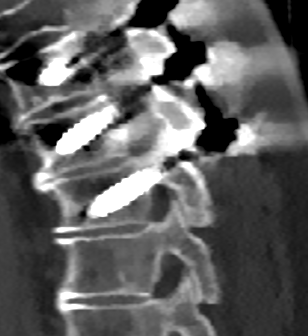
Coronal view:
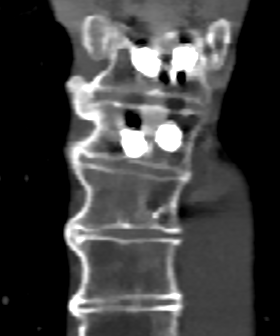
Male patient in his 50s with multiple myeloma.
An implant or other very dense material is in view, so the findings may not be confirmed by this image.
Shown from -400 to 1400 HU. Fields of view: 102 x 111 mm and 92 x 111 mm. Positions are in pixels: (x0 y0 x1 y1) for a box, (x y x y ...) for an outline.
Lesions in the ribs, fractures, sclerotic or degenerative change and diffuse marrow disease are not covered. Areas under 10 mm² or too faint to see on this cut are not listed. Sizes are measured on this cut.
Spine CT, one level in sagittal and coronal reformats, 40 keV virtual monoenergetic image; low-dose, no contrast.
The pictures show the thoracic spine.
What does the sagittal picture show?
- Osteolytic lesion, partly visible, at (0 0 65 46).
- Osteolytic lesion, partly visible, at (87 326 122 335).
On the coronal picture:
- Osteolytic lesion, 26 x 15 mm, outline (91 242 110 242 116 249 125 250 126 253 136 252 139 272 155 270 154 288 144 292 147 285 144 282 139 285 136 275 134 287 131 289 124 285 114 287 110 282 107 287 100 287 96 279 97 268 91 255).
- Osteolytic lesion, partly visible, at (88 313 152 335).